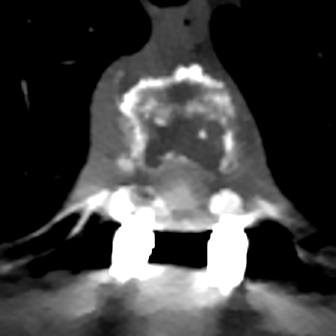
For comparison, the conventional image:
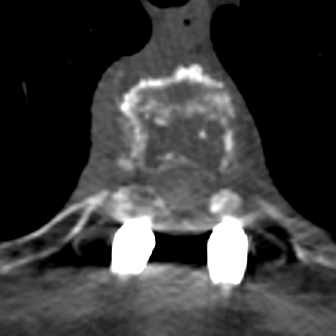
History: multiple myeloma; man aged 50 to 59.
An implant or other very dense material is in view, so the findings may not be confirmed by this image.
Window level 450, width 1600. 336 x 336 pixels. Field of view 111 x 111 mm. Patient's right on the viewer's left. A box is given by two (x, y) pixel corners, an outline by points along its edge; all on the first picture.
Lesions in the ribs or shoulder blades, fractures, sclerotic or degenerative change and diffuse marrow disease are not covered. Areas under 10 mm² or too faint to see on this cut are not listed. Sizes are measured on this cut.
First image: spine CT, axial close-up, 40 keV virtual monoenergetic image; non-contrast, dual-layer spectral CT.
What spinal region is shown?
Thoracic spine.
Levels in the slice: T2 and T3.
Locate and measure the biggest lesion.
- Lytic lesion, 2.6 x 1.7 cm, outline (194, 115) (204, 117) (195, 131) (195, 136) (201, 140) (208, 135) (209, 121) (215, 121) (224, 128) (221, 136) (223, 155) (218, 166) (211, 170) (188, 158) (175, 145) (161, 155) (153, 155) (151, 152) (152, 142) (159, 137) (158, 127) (176, 126) (179, 118).